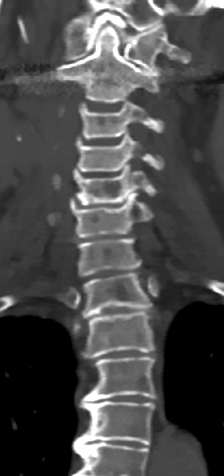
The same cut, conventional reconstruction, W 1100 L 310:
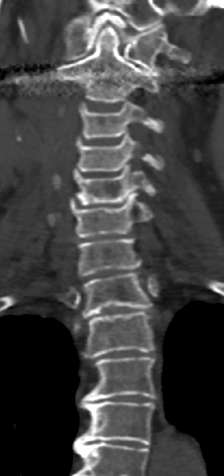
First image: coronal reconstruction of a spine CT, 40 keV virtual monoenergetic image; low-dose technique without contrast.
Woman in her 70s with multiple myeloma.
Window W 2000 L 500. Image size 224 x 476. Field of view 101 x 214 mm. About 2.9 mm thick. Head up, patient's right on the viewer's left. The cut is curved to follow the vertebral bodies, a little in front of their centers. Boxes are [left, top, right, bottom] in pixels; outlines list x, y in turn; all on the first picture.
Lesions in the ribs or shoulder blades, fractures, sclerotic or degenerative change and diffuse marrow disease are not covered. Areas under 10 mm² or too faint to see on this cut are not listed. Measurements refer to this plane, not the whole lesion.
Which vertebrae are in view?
The image shows C1 to T5.
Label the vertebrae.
C1: [66, 14, 191, 73]
C2: [53, 26, 160, 102]
C3: [79, 102, 164, 138]
C4: [77, 134, 164, 171]
C5: [54, 167, 154, 204]
C6: [48, 196, 152, 237]
C7: [79, 239, 141, 275]
T1: [83, 273, 151, 316]
T2: [85, 312, 154, 357]
T3: [84, 357, 154, 400]
T4: [77, 402, 154, 444]
T5: [73, 443, 147, 475]
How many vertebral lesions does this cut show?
Four osteolytic lesions.
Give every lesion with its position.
Osteolytic lesion, 6 mm, at [96, 117, 107, 125].
Osteolytic lesion, 8 mm, at [103, 180, 121, 196].
Osteolytic lesion, 10 mm, at [108, 285, 128, 300].
Osteolytic lesion, partly visible, at [129, 464, 141, 475].